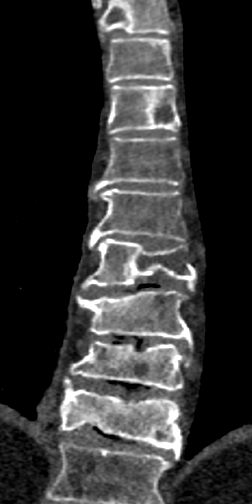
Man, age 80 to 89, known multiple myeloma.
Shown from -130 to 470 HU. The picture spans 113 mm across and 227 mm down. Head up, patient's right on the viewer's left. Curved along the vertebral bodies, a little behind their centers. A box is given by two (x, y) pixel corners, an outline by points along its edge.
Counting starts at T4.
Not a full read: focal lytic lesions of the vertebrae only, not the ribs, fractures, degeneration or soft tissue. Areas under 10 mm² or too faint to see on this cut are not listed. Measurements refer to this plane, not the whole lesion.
Spine CT, coronal reformat, conventional reconstruction; low-dose, no contrast.
The image shows T4 to L1.
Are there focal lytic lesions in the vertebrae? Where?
Focal osteolytic lesion, 9 x 7 mm, at (106, 8)-(124, 24).
Focal osteolytic lesion, 9 x 8 mm, at (154, 104)-(172, 121).
Focal osteolytic lesion, 16 x 7 mm, outline (167, 147) (173, 148) (172, 158) (176, 160) (177, 167) (181, 171) (181, 178) (167, 177) (168, 170) (166, 165) (170, 163) (167, 156).
Focal osteolytic lesion, 22 x 11 mm, outline (178, 250) (183, 251) (183, 261) (185, 264) (183, 274) (178, 274) (161, 263) (153, 263) (143, 269) (140, 269) (137, 263) (137, 259) (140, 255) (168, 255).
Focal osteolytic lesion, 7 x 4 mm, at (154, 295)-(168, 303).
Focal osteolytic lesion, 7 x 5 mm, at (97, 347)-(108, 359).
Focal osteolytic lesion, 4 x 3 mm, at (139, 364)-(146, 372).
Focal osteolytic lesion, 20 x 10 mm, outline (83, 456) (92, 457) (94, 460) (94, 471) (81, 477) (79, 484) (81, 486) (82, 494) (81, 496) (76, 497) (73, 494) (74, 488) (69, 481) (68, 475) (74, 471) (72, 465).